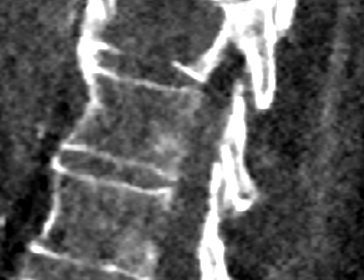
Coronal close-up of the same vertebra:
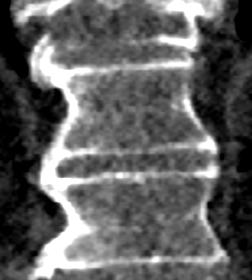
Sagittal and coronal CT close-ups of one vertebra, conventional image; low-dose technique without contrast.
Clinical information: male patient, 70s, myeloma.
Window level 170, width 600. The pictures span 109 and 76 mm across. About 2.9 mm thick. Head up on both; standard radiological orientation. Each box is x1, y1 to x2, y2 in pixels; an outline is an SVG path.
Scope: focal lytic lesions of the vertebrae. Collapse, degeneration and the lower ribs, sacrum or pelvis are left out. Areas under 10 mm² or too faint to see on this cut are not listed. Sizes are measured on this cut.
The pictures show the thoracic and lumbar spine.
Centered on T12. Neighbors in view: T10, T11 and L1.
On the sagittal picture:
Lytic lesion, partly visible, outline M117 0H196L216 18L219 26L213 33L195 34L190 38L187 63L176 57L167 60L149 51L155 38L148 26L136 19L127 6L119 8Z. 0.6 x 0.3 cm lytic lesion, at x1=103 y1=89 x2=115 y2=107. 0.6 x 0.3 cm lytic lesion, at x1=132 y1=133 x2=148 y2=144. 0.5 x 0.4 cm lytic lesion, at x1=51 y1=229 x2=63 y2=242.
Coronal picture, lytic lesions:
1.4 x 1.0 cm lytic lesion, at x1=51 y1=7 x2=97 y2=42. Lytic lesion, 0.8 x 0.6 cm, at x1=142 y1=112 x2=166 y2=131. Lytic lesion, 0.7 x 0.5 cm, at x1=148 y1=80 x2=166 y2=99.
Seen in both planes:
The lesion at x1=103 y1=89 x2=115 y2=107 (sagittal) is the one at x1=148 y1=80 x2=166 y2=99 (coronal): 4 mm front to back, 6 mm side to side, 6 mm tall.
Sagittal x1=132 y1=133 x2=148 y2=144 matches coronal x1=142 y1=112 x2=166 y2=131; AP 5 mm, transverse 7 mm, craniocaudal 6 mm.